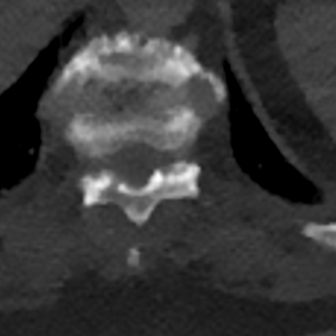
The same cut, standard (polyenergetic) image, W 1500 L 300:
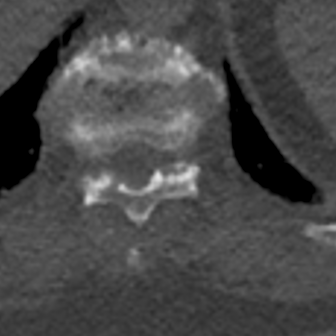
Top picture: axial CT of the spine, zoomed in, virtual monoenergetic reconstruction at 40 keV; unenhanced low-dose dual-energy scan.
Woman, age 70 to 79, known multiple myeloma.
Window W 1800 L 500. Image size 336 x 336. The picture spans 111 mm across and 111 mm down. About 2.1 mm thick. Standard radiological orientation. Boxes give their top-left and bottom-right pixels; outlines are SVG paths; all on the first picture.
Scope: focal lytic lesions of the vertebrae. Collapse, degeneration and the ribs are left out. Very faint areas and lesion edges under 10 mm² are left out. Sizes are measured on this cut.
The slice lies in the thoracic spine.
The slice cuts parts of T10 and T11.
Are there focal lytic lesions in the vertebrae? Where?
No focal lytic lesion is marked on this image.